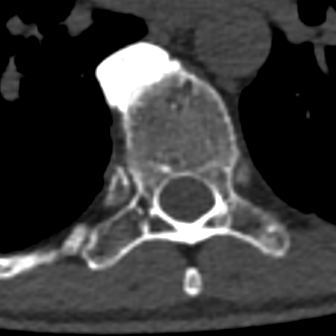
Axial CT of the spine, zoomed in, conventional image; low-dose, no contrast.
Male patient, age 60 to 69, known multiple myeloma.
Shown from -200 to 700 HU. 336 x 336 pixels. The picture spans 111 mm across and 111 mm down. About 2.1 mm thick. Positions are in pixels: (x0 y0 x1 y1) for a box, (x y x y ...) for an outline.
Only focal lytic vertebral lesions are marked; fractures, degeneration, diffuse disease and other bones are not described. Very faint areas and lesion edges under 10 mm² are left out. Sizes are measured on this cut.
The slice lies in the thoracic spine.
Levels in the slice: T7 and T8.
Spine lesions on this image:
10 x 5 mm lytic lesion, at (167 81 191 101).
Summary: one lytic lesion.